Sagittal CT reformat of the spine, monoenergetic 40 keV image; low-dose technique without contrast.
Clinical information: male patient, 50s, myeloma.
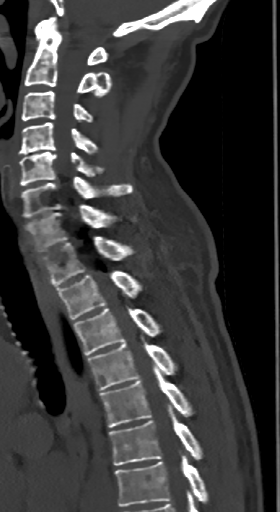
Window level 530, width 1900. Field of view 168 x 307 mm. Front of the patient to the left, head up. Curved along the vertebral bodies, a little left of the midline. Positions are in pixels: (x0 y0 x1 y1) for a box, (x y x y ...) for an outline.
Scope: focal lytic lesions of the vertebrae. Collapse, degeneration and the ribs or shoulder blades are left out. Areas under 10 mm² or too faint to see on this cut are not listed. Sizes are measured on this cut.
The image shows C1 to T8.
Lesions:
6 x 3 mm focal lytic lesion, seen as 2 separate areas, of which the first was measured, (48 68 53 78) and (35 61 40 67). Focal lytic lesion, 8 x 5 mm, at (25 159 33 171). 18 x 10 mm focal lytic lesion, at (31 190 57 210). 9 x 5 mm focal lytic lesion, at (56 216 64 229). 7 x 5 mm focal lytic lesion, at (58 259 66 269). Focal lytic lesion, 8 x 5 mm, at (98 375 105 386). Focal lytic lesion, 7 x 6 mm, at (127 408 136 418). 6 x 5 mm focal lytic lesion, at (122 479 129 486).
In all, eight focal lytic lesions on this image. The largest measures 18 x 10 mm.